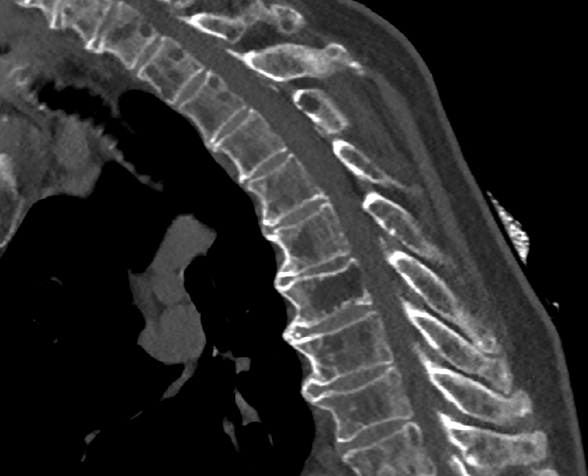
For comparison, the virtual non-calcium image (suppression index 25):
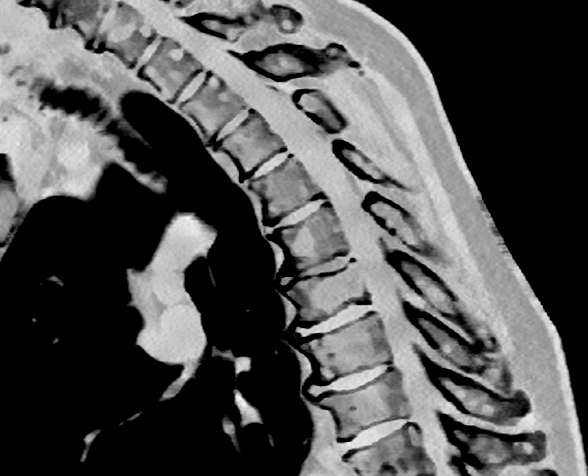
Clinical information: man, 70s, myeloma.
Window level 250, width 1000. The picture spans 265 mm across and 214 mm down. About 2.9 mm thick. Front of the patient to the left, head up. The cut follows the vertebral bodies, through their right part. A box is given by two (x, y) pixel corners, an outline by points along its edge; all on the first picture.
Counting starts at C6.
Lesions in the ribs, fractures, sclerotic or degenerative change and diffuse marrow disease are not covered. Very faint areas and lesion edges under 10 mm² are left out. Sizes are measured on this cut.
Top picture: sagittal reconstruction of a spine CT, standard (polyenergetic) image; low-dose, no contrast.
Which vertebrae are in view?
Levels shown: C6 to T11.
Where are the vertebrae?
C6: (18, 0)-(61, 27); C7: (56, 0)-(110, 48); T1: (93, 0)-(192, 68); T2: (138, 0)-(303, 103); T3: (179, 43)-(358, 146); T4: (213, 90)-(345, 181); T5: (246, 139)-(394, 225); T6: (266, 192)-(447, 281); T7: (276, 251)-(499, 352); T8: (283, 301)-(510, 388); T9: (302, 346)-(529, 442); T10: (342, 413)-(545, 475); T11: (450, 457)-(557, 475)
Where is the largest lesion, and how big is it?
27 x 15 mm focal osteolytic lesion, outline (352, 265) (360, 271) (360, 295) (350, 296) (342, 300) (338, 305) (334, 305) (329, 312) (314, 308) (311, 303) (311, 292) (316, 285) (327, 278) (346, 272); about -40 HU inside.
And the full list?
- 5 x 3 mm focal osteolytic lesion, at (78, 21)-(88, 29).
- 14 x 6 mm focal osteolytic lesion, in 2 parts (size of the first), (112, 20)-(136, 41) and (140, 25)-(150, 35); about -10 HU inside.
- 17 x 5 mm focal osteolytic lesion, in 2 parts (size of the first), outline (149, 66) (153, 66) (169, 85) (171, 97) (164, 97) (161, 92) (161, 86) (146, 72) (146, 69) and (161, 61)-(182, 83); about 0 HU inside.
- 7 x 5 mm focal osteolytic lesion, at (168, 49)-(182, 60).
- 14 x 6 mm focal osteolytic lesion, at (195, 102)-(214, 129); about 0 HU inside.
- 5 x 4 mm focal osteolytic lesion, at (209, 78)-(217, 88).
- 6 x 4 mm focal osteolytic lesion, at (218, 92)-(230, 101).
- 11 x 8 mm focal osteolytic lesion, at (242, 145)-(259, 169); about 30 HU inside.
- 9 x 6 mm focal osteolytic lesion, at (301, 94)-(319, 110); about -50 HU inside.
- 6 x 3 mm focal osteolytic lesion, at (298, 184)-(308, 197).
- 15 x 11 mm focal osteolytic lesion, at (292, 228)-(318, 257); about -10 HU inside.
- 27 x 15 mm focal osteolytic lesion, outline (352, 265) (360, 271) (360, 295) (350, 296) (342, 300) (338, 305) (334, 305) (329, 312) (314, 308) (311, 303) (311, 292) (316, 285) (327, 278) (346, 272); about -40 HU inside.
- 10 x 7 mm focal osteolytic lesion, in 2 parts (size of the first), (324, 336)-(343, 351) and (337, 355)-(345, 362); about -20 HU inside.
- 5 x 4 mm focal osteolytic lesion, at (359, 332)-(369, 340).
- 10 x 7 mm focal osteolytic lesion, at (352, 402)-(369, 422).
- 6 x 3 mm focal osteolytic lesion, at (374, 397)-(382, 409).